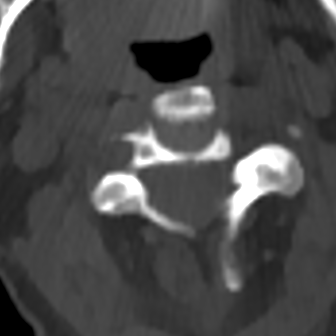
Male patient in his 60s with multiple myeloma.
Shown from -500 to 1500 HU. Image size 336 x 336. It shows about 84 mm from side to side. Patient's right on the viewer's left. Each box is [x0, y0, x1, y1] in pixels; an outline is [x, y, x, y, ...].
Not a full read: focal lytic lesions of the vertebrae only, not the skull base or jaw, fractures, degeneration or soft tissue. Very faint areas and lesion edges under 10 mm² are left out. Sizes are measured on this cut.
Spine CT, axial close-up, 40 keV virtual monoenergetic image; non-contrast, dual-layer spectral CT.
The slice lies in the cervical spine.
The slice cuts parts of C2 and C3.
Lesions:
No lytic lesion is recorded on this cut.